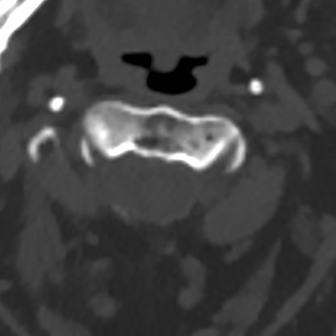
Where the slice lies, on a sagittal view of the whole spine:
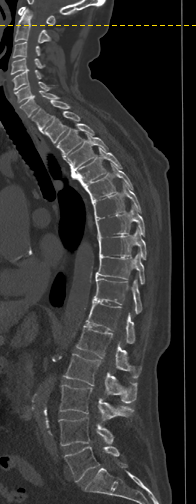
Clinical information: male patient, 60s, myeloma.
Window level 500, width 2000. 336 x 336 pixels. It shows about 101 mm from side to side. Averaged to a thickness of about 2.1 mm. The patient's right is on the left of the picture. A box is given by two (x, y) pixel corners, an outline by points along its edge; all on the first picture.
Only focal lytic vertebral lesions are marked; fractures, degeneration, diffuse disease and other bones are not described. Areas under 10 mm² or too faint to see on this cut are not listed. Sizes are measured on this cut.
First image: transverse CT image centered on the spine, monoenergetic 40 keV image; low-dose, no contrast.
The slice cuts parts of C1 and C2.
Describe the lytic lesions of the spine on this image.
No lytic lesion was outlined on this cut.